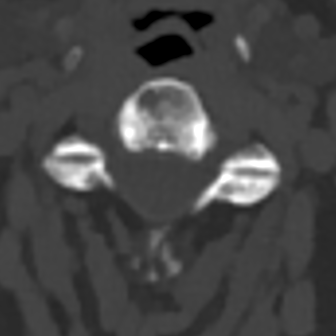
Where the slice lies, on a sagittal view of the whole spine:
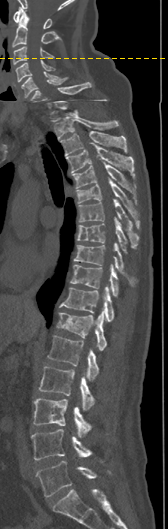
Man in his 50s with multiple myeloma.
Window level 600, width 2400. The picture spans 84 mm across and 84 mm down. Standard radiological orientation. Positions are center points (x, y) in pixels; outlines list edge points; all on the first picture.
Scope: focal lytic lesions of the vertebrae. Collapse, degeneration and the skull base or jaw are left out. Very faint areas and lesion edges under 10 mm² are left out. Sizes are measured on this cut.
First image: axial CT of the spine, zoomed in, virtual monoenergetic reconstruction at 40 keV; low-dose technique without contrast.
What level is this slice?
Levels in the slice: C3 and C4.
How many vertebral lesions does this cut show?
One lytic lesion.
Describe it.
6 x 4 mm lytic lesion, at center (151, 99).